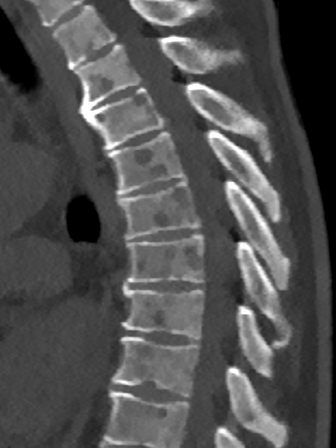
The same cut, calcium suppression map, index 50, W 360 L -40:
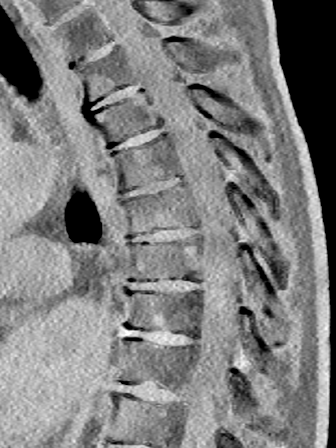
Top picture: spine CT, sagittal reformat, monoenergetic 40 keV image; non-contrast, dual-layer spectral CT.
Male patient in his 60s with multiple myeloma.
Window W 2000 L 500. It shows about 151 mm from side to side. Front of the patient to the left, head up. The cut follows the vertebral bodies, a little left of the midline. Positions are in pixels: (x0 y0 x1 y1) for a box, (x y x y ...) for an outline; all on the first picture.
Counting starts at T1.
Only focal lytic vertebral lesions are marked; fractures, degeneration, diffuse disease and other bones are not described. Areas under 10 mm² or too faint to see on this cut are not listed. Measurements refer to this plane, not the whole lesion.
Vertebrae in view: T1 to T10.
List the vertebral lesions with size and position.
7 by 5 mm lytic lesion, at (100 78 111 91). 13 by 6 mm lytic lesion, at (133 95 154 115). Lytic lesion, 9 by 6 mm, at (134 149 152 163). 7 by 5 mm lytic lesion, at (152 164 166 176). 8 by 6 mm lytic lesion, at (154 212 167 226). 12 by 7 mm lytic lesion, at (170 188 192 206). 6 by 4 mm lytic lesion, at (136 258 146 269). Lytic lesion, 9 by 5 mm, at (184 246 194 264). 6 by 5 mm lytic lesion, at (153 311 163 324). Lytic lesion, 7 by 4 mm, at (137 345 152 354). Lytic lesion, 5 by 4 mm, at (157 408 166 417).
Total: eleven lytic lesions.